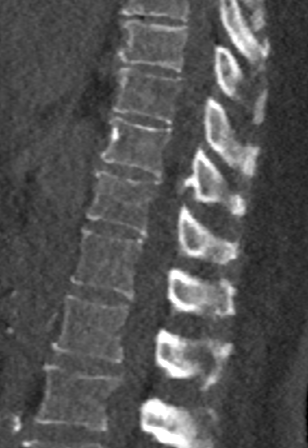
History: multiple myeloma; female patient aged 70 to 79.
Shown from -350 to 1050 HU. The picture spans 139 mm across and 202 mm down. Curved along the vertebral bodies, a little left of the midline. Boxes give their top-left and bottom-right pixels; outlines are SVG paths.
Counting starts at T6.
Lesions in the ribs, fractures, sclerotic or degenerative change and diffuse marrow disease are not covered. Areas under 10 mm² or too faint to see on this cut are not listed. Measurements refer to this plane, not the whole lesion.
Sagittal reconstruction of a spine CT, conventional reconstruction; unenhanced low-dose dual-energy scan.
Vertebrae in view: T6 to L3.
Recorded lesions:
| Label | Size on this cut | Position |
|---|---|---|
| focal osteolytic lesion | 6 mm | x1=151 y1=81 x2=161 y2=94 |
| focal osteolytic lesion | 7 mm | x1=116 y1=135 x2=126 y2=149 |